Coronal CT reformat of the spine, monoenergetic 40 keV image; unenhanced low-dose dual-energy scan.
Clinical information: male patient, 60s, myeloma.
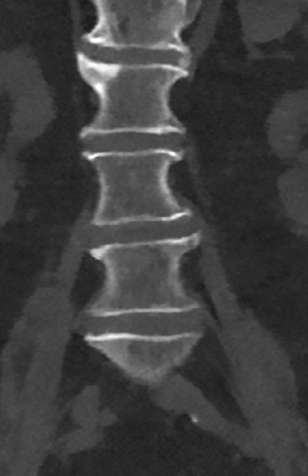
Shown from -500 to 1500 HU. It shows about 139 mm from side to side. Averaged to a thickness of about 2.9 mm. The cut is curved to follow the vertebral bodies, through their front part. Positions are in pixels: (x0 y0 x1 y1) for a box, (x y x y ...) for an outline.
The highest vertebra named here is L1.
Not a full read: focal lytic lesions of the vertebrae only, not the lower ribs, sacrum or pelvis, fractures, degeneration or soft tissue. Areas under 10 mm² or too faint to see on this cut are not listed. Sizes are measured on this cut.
Vertebrae in view: L1 to L5.
Findings:
| Label | Size on this cut | Position |
|---|---|---|
| lytic lesion | partly shown | in 2 parts, (108 0 146 43) and (151 0 164 12) |